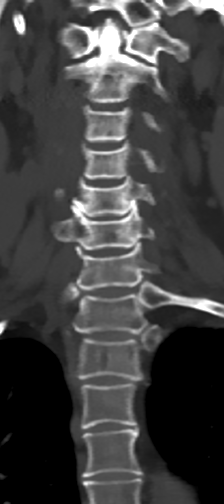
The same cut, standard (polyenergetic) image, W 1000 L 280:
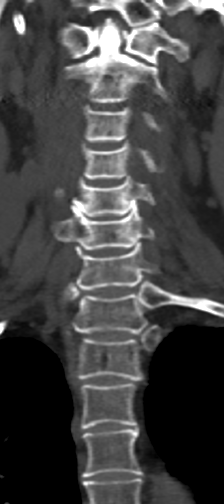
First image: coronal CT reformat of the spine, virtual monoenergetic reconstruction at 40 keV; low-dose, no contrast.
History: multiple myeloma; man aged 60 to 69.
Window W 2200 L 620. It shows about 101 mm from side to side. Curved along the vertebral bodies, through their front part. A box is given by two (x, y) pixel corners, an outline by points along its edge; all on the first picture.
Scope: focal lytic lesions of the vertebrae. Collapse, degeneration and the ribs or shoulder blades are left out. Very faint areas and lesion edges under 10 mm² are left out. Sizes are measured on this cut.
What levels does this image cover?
Levels shown: C1 to T5.
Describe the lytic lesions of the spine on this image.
- 8 by 4 mm focal lytic lesion, at (82, 272)-(95, 284).
- 8 by 5 mm focal lytic lesion, at (118, 300)-(134, 310).
- 6 by 4 mm focal lytic lesion, at (128, 318)-(140, 326).
- 7 by 4 mm focal lytic lesion, at (98, 353)-(106, 368).